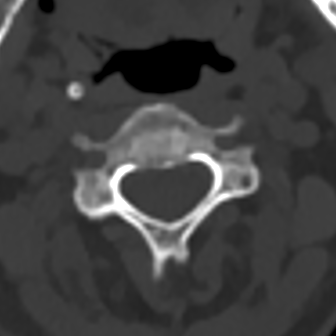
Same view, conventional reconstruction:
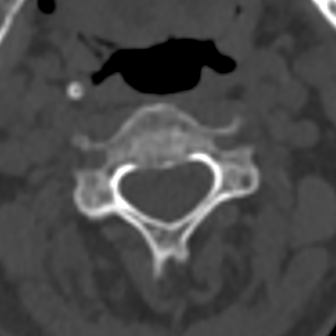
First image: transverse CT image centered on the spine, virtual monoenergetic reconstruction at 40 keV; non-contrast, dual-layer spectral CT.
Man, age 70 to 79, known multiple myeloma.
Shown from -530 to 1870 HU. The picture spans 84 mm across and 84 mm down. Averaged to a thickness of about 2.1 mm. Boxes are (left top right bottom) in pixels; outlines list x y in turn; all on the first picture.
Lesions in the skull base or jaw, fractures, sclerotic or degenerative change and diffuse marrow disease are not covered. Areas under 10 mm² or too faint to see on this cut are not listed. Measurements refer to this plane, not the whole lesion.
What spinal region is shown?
Region: cervical spine.
Level: C3.
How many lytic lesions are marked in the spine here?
No lytic lesion is recorded on this cut.